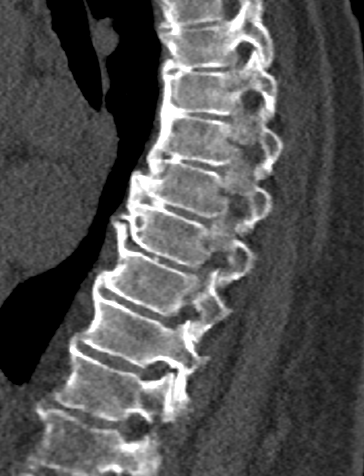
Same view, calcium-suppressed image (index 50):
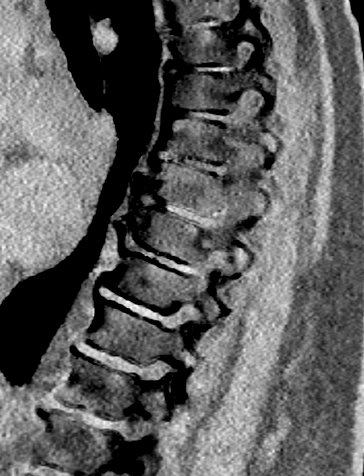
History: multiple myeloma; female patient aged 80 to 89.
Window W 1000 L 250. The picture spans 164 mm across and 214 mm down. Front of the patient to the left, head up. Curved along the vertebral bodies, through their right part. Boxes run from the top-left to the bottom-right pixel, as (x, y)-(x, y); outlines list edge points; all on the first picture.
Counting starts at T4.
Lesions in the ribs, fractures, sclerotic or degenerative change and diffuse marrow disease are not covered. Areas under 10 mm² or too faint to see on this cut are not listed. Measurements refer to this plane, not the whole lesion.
First image: spine CT, sagittal reformat, conventional reconstruction; non-contrast, dual-layer spectral CT.
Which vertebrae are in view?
Vertebrae in view: T4 to L1.
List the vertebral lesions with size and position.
- 5 by 4 mm osteolytic lesion, at (185, 226)-(195, 236).